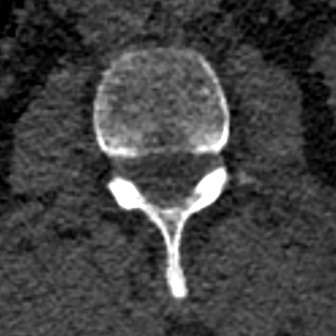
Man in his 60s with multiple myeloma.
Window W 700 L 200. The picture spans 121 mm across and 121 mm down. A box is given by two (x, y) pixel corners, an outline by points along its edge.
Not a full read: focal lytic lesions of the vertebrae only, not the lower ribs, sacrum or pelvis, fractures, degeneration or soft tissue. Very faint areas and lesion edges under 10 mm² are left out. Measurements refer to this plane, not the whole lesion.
Axial CT of the spine, zoomed in, conventional image; unenhanced low-dose dual-energy scan.
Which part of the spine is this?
Region: lumbar spine.
This is L3.
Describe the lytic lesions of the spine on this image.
Focal lytic lesion, 1.0 x 0.6 cm, at (113, 85)-(128, 112).
Focal lytic lesion, 1.1 x 0.9 cm, at (155, 123)-(185, 147).